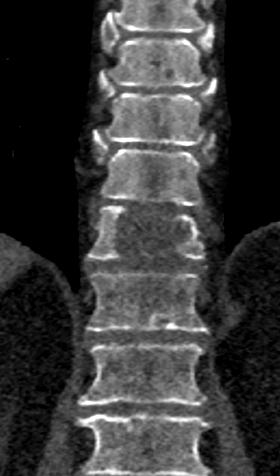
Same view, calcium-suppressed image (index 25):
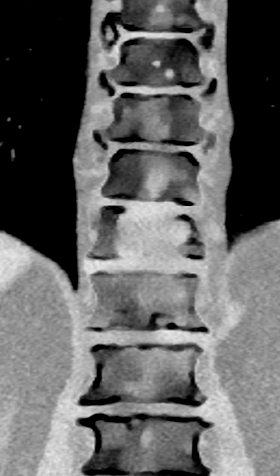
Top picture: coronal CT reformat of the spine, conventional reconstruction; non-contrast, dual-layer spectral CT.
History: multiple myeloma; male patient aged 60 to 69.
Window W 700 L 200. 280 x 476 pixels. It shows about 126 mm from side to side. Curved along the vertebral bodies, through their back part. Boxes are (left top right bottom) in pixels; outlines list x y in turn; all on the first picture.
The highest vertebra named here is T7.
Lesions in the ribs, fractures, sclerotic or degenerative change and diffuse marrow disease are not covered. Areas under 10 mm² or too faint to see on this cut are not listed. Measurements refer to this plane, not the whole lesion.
Levels shown: T7 to L2.
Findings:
4 x 3 mm osteolytic lesion, at (166 69 172 77). 35 x 20 mm osteolytic lesion, outline (129 211 180 222 189 231 174 249 123 256 114 247 113 239 118 232 119 215); mean about 40 HU. 6 x 4 mm osteolytic lesion, at (175 290 185 301). Osteolytic lesion, 5 x 4 mm, at (182 444 191 453).
Total: four osteolytic lesions. The largest measures 35 x 20 mm.